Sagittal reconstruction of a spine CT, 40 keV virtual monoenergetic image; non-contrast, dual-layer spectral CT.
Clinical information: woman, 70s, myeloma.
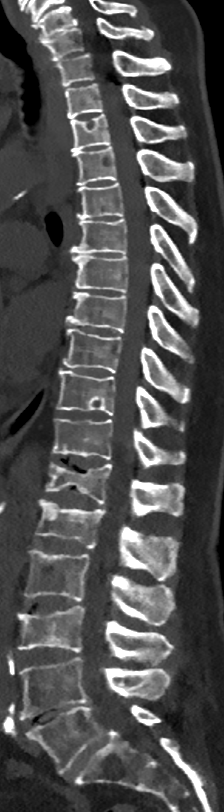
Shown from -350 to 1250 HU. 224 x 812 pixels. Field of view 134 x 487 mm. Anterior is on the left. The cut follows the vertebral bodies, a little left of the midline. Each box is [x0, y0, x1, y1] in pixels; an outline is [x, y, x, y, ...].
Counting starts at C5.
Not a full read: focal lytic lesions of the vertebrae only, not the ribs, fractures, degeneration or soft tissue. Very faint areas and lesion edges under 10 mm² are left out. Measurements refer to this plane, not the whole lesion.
Vertebrae in view: C5 to L5.
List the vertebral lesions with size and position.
| Finding | Size | Location |
|---|---|---|
| focal osteolytic lesion | partly shown | [36, 0, 40, 8] |
| focal osteolytic lesion | 6 mm | [69, 31, 78, 40] |
| focal osteolytic lesion | 6 mm | [102, 157, 110, 166] |
| focal osteolytic lesion | 16 mm | outline [89, 224, 99, 224, 99, 234, 103, 235, 102, 240, 100, 242, 100, 248, 89, 247, 87, 242, 87, 230] |
| focal osteolytic lesion | 13 mm | [73, 332, 86, 348] |
| focal osteolytic lesion | 8 mm | [74, 353, 82, 363] |
| focal osteolytic lesion | 6 mm | [111, 345, 116, 353] |
| focal osteolytic lesion | 5 mm | [108, 392, 114, 397] |
| focal osteolytic lesion | 9 mm | [69, 687, 80, 698] |
| focal osteolytic lesion | 17 mm | [77, 711, 91, 736] |